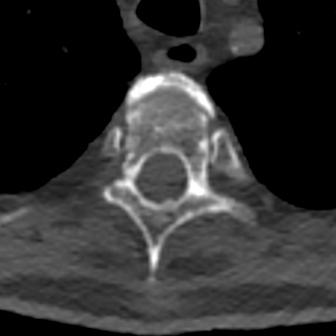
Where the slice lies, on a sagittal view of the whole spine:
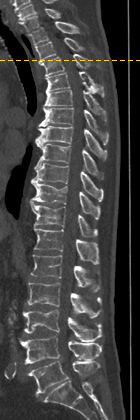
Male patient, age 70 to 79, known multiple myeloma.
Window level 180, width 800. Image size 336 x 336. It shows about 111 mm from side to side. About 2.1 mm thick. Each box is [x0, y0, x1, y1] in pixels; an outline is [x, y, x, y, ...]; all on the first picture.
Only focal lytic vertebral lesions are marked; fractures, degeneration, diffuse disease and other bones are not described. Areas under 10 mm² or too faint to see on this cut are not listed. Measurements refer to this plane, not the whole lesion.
First image: axial CT slice, enlarged on the vertebra, virtual monoenergetic reconstruction at 120 keV; non-contrast, dual-layer spectral CT.
The slice cuts parts of T2 and T3.
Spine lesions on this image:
No lytic lesion was outlined on this cut.